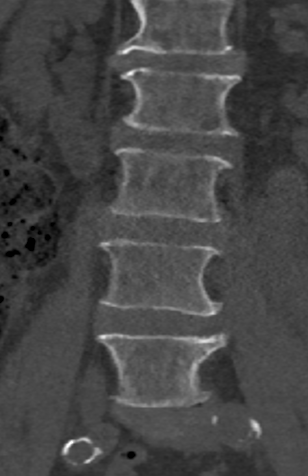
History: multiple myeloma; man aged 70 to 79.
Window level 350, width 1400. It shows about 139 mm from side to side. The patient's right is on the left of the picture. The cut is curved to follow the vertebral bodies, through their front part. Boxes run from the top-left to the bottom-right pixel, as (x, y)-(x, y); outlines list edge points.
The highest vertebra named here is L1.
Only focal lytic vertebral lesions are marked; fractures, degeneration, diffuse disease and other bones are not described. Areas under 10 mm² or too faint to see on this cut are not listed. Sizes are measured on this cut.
Coronal CT reformat of the spine, conventional reconstruction; low-dose, no contrast.
The image shows L1 to L5.
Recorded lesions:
- 1.8 x 1.1 cm lytic lesion, in 2 parts (size of the first), (185, 24)-(219, 49) and (197, 3)-(211, 19); about 60 HU inside.
- 1.0 x 0.6 cm lytic lesion, at (201, 115)-(221, 129); about 20 HU inside.
- 1.0 x 0.6 cm lytic lesion, at (129, 169)-(143, 189); about 30 HU inside.